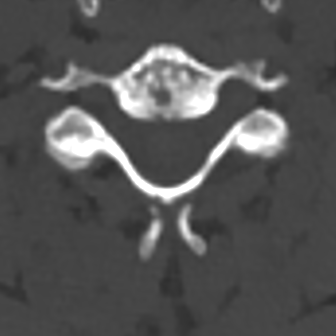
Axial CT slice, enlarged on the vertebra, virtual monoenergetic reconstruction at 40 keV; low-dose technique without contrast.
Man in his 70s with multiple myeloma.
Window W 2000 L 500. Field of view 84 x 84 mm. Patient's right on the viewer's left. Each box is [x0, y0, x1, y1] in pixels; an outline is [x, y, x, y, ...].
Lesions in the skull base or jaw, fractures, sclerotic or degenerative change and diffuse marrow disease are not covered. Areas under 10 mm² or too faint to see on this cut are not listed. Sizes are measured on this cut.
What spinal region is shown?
Region: cervical spine.
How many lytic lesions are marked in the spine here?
One focal osteolytic lesion.
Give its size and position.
5 x 4 mm focal osteolytic lesion, at [152, 88, 170, 105].